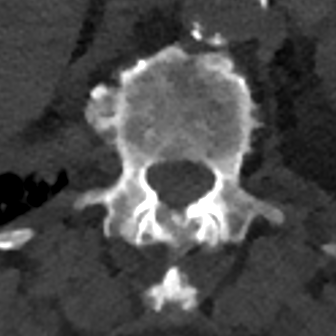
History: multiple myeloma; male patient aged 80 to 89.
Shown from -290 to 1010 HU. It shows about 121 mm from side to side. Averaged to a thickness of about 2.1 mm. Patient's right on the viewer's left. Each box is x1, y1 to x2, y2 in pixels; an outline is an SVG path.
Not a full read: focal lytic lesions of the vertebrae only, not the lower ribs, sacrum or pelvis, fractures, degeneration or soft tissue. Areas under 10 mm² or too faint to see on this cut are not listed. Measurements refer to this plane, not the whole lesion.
Spine CT, axial close-up, virtual monoenergetic reconstruction at 40 keV; unenhanced low-dose dual-energy scan.
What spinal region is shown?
Region: thoracic and lumbar spine.
The slice cuts parts of T12 and L1.
The vertebra's cross-section is at x1=79 y1=47 x2=282 y2=241.
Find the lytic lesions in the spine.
No lytic lesion is recorded on this cut.